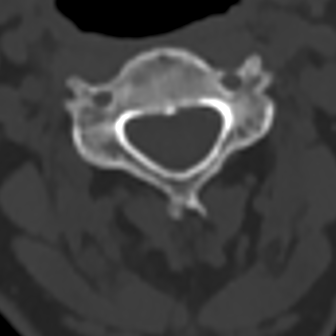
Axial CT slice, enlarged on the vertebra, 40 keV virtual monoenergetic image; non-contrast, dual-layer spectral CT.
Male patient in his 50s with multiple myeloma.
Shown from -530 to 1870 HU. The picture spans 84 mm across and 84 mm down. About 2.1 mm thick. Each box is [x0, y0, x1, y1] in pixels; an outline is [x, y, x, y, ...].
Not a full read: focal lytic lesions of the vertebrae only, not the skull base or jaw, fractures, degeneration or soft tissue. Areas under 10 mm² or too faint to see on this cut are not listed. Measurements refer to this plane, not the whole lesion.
The slice lies in the cervical spine.
The vertebra's cross-section is at [66, 48, 272, 215].
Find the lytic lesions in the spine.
No lytic lesion is recorded on this cut.